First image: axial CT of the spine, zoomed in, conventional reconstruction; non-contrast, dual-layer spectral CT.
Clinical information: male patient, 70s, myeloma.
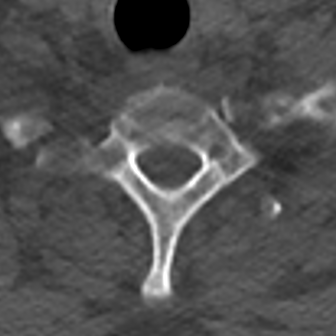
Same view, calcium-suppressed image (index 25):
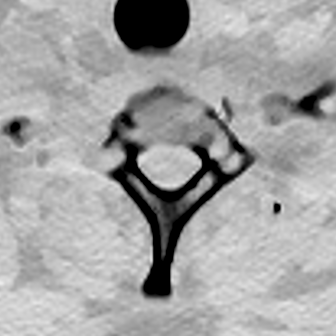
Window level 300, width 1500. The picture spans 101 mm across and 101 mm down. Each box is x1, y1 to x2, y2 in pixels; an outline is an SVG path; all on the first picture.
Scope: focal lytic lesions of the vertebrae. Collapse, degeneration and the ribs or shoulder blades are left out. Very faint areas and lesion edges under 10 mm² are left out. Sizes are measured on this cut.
The slice lies in the cervical and thoracic spine.
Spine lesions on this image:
No lytic lesion is recorded on this cut.